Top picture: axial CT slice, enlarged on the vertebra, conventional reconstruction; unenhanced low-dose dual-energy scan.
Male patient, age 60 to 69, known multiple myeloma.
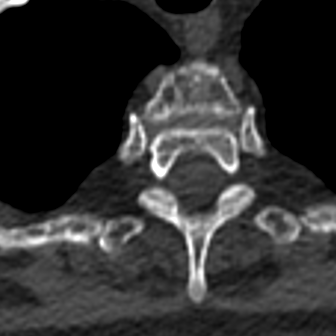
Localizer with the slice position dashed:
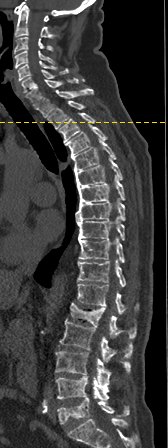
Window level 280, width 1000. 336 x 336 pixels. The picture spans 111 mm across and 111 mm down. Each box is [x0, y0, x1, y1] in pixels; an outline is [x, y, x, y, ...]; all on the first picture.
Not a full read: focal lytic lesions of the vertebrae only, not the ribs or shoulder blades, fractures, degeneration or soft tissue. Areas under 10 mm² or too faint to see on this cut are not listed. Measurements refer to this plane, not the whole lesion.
The slice cuts parts of T2, T3 and T4.
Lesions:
6 x 4 mm focal osteolytic lesion, in 2 parts (size of the first), [162, 87, 173, 104] and [177, 76, 191, 98].
7 x 5 mm focal osteolytic lesion, at [210, 81, 224, 98].